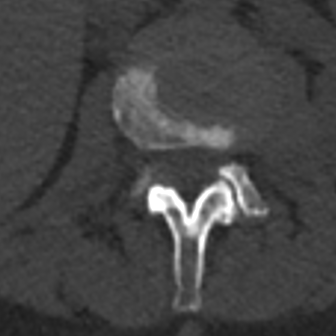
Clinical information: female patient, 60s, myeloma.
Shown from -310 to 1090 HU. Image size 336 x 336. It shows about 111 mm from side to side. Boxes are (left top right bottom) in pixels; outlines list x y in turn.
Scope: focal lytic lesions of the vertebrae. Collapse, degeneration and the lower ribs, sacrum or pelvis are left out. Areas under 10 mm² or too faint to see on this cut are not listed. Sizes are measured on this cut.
Axial CT slice, enlarged on the vertebra, conventional reconstruction; low-dose technique without contrast.
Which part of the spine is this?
Lumbar spine.
The vertebra's cross-section is at (113 72 235 311).
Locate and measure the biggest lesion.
No focal lytic lesion is marked on this image.